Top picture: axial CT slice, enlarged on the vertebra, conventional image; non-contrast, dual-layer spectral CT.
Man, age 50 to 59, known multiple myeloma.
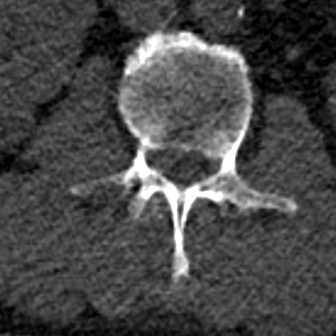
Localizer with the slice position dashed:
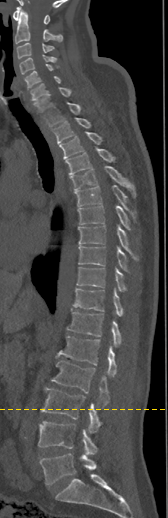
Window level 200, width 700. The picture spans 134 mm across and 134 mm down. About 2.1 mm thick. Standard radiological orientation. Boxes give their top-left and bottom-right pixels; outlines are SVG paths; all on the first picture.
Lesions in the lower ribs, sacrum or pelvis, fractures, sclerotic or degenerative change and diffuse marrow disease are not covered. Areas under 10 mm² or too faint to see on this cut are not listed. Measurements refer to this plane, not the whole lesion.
This is L3.
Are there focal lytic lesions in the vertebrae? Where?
No lytic lesion is recorded on this cut.